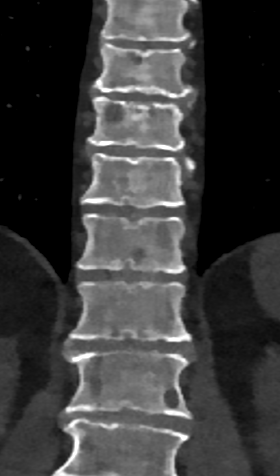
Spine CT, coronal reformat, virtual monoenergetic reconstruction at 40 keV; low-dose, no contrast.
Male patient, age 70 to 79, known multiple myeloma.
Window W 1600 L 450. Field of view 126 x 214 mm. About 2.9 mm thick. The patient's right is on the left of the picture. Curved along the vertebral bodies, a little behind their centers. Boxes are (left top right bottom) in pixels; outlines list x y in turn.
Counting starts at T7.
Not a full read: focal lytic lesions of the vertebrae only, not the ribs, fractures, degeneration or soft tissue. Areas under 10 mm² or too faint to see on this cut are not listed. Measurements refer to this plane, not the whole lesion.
Vertebrae in view: T7 to L2.
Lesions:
Focal osteolytic lesion, 7 by 4 mm, at (130 52 141 64).
Focal osteolytic lesion, 8 by 7 mm, at (105 105 121 120).
Focal osteolytic lesion, 4 by 4 mm, at (135 250 143 258).
Focal osteolytic lesion, 10 by 5 mm, at (90 377 101 397).
Focal osteolytic lesion, 10 by 7 mm, at (164 386 178 407).